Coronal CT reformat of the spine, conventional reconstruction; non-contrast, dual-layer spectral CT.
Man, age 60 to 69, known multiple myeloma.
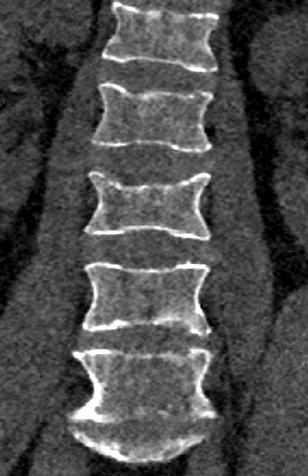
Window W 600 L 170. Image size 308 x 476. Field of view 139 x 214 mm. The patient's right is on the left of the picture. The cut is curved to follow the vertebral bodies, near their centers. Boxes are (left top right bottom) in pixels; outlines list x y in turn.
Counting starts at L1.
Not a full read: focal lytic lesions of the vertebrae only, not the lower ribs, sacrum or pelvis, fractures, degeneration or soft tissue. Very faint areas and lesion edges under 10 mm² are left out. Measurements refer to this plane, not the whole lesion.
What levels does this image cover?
The image shows L1 to L5.
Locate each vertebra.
L1: (103 1 217 72)
L2: (92 83 212 152)
L3: (85 171 210 239)
L4: (83 262 210 336)
L5: (72 348 214 421)
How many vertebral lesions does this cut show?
Three focal osteolytic lesions.
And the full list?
- 8 x 6 mm focal osteolytic lesion, at (117 273 133 286).
- 9 x 6 mm focal osteolytic lesion, at (139 306 158 318).
- 19 x 9 mm focal osteolytic lesion, at (162 269 201 289); about 100 HU inside.